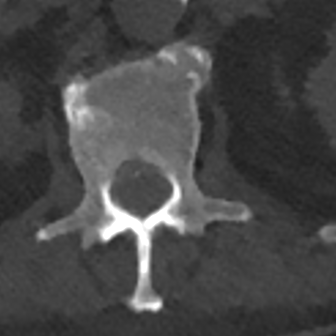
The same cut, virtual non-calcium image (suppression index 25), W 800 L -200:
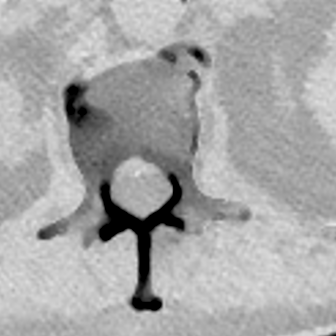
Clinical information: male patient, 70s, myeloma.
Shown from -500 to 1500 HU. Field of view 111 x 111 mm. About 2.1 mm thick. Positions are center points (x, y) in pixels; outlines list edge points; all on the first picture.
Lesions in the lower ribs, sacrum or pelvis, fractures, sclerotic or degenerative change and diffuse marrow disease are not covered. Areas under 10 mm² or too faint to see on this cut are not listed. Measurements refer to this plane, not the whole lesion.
Top picture: spine CT, axial close-up, monoenergetic 40 keV image; non-contrast, dual-layer spectral CT.
The slice lies in the lumbar spine.
The slice passes through L1.
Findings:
No focal lytic lesion is marked on this image.